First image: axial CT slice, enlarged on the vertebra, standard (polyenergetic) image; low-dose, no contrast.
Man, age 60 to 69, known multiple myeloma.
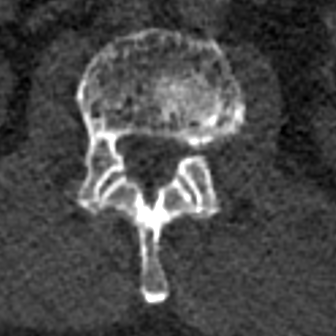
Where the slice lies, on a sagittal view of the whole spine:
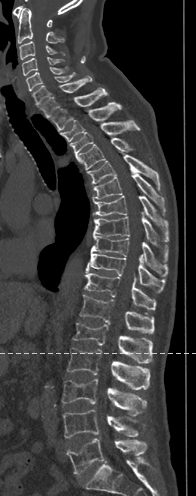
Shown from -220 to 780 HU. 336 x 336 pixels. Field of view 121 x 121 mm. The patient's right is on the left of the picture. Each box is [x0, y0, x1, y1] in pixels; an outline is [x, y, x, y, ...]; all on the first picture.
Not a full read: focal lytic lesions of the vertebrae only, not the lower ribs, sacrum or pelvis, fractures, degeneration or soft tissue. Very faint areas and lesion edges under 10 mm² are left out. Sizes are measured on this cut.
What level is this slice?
The slice cuts parts of L1 and L2.
Vertebra: [75, 28, 245, 214].
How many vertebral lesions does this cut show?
Three osteolytic lesions.
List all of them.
- 6 x 3 mm osteolytic lesion, at [91, 102, 98, 117].
- 4 x 3 mm osteolytic lesion, at [124, 96, 133, 106].
- 7 x 6 mm osteolytic lesion, at [187, 53, 205, 69].